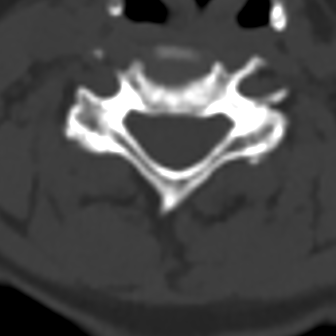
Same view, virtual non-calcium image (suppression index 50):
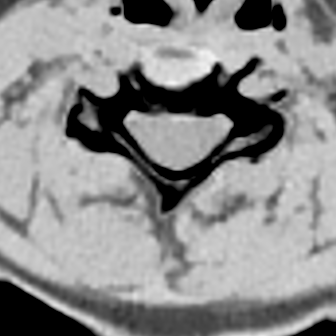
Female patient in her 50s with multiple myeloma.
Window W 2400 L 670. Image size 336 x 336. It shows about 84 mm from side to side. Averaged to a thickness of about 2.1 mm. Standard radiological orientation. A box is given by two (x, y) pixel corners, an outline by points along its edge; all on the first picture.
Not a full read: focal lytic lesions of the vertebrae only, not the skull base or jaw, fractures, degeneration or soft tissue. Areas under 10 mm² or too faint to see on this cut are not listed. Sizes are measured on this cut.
First image: axial CT of the spine, zoomed in, monoenergetic 40 keV image; low-dose technique without contrast.
The slice lies in the cervical spine.
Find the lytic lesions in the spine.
No lytic lesion was outlined on this cut.